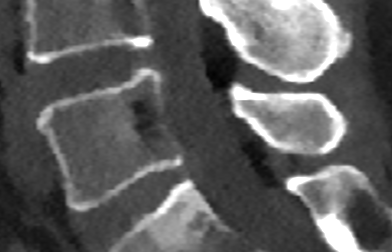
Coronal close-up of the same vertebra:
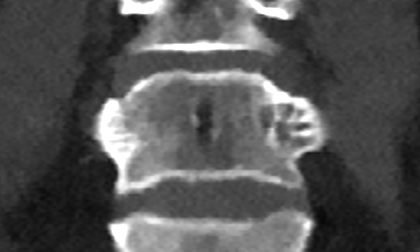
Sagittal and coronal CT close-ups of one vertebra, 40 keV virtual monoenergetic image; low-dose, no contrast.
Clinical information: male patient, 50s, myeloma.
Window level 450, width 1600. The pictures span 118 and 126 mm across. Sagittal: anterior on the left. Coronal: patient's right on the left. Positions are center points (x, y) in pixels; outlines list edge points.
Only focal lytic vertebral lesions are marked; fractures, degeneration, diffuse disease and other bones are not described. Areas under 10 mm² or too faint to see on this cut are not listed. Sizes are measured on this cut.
Lumbar spine.
The pictures are centered on L5. Neighbors in view: L4.
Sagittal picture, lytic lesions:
- 15 x 10 mm lytic lesion, outline (144, 96) (149, 97) (147, 104) (166, 119) (163, 126) (168, 138) (144, 141) (135, 130) (134, 126) (138, 119) (131, 103).
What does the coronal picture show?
14 x 5 mm lytic lesion, outline (204, 100) (211, 101) (211, 126) (208, 130) (211, 142) (207, 145) (201, 145) (196, 139) (196, 130) (199, 126) (196, 106).
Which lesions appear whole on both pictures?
Sagittal center (149, 118) matches coronal center (203, 122); AP 11 mm, transverse 5 mm, craniocaudal 14 mm.